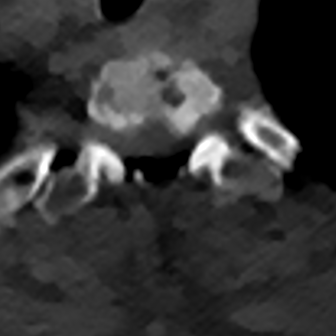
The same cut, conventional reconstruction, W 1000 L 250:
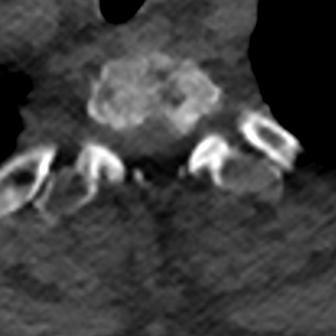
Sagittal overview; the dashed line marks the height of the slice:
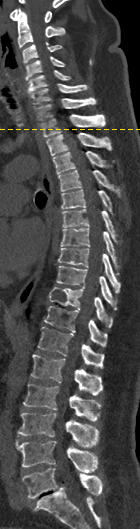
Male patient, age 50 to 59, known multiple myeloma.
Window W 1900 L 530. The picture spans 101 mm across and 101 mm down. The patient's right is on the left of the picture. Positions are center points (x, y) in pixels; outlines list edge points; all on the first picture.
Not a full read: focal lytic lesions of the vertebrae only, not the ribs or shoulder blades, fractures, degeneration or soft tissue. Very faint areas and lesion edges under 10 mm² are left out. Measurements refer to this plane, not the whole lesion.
Top picture: spine CT, axial close-up, monoenergetic 40 keV image; unenhanced low-dose dual-energy scan.
Levels in the slice: T1 and T2.
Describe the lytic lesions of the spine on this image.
Osteolytic lesion, 0.6 x 0.5 cm, at center (105, 94). 0.8 x 0.5 cm osteolytic lesion, seen as 2 separate areas, of which the first was measured, center (172, 94) and center (160, 74).
Summary: two osteolytic lesions. The largest measures 0.8 x 0.5 cm.